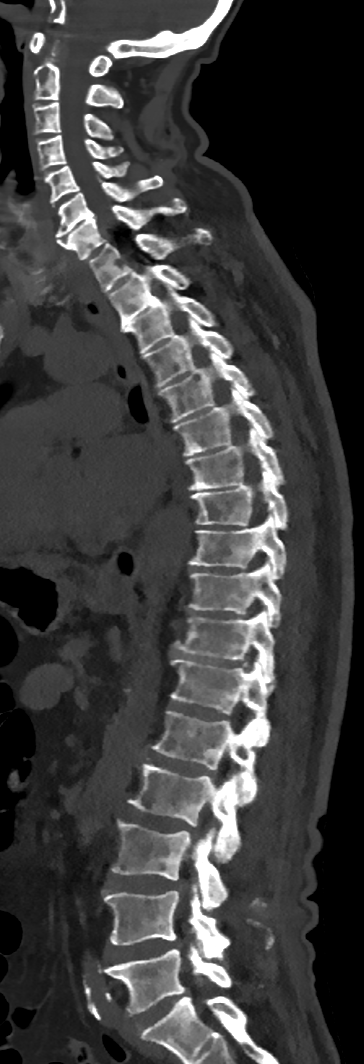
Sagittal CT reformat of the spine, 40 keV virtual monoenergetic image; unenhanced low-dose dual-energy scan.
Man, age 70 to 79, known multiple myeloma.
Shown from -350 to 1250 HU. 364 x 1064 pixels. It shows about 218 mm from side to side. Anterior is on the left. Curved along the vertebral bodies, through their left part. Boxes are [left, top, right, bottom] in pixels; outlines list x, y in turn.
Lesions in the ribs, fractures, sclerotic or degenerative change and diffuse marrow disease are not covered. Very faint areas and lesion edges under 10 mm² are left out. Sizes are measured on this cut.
Vertebrae in view: C1 to L5.
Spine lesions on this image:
11 by 6 mm osteolytic lesion, at [39, 67, 48, 84].
5 by 3 mm osteolytic lesion, at [54, 175, 59, 183].
6 by 3 mm osteolytic lesion, at [65, 207, 70, 216].
7 by 4 mm osteolytic lesion, at [115, 259, 123, 269].
7 by 5 mm osteolytic lesion, at [141, 320, 149, 331].
6 by 5 mm osteolytic lesion, at [151, 353, 161, 362].
4 by 3 mm osteolytic lesion, at [173, 366, 178, 371].
5 by 4 mm osteolytic lesion, at [193, 375, 199, 381].
7 by 5 mm osteolytic lesion, at [227, 459, 236, 466].
14 by 8 mm osteolytic lesion, at [205, 500, 221, 519].
10 by 5 mm osteolytic lesion, at [218, 539, 230, 554].
6 by 3 mm osteolytic lesion, at [197, 625, 207, 630].
6 by 4 mm osteolytic lesion, at [187, 667, 195, 673].
9 by 6 mm osteolytic lesion, in 2 parts (size of the first), [164, 738, 175, 750] and [172, 722, 177, 729].
9 by 6 mm osteolytic lesion, at [141, 797, 151, 808].